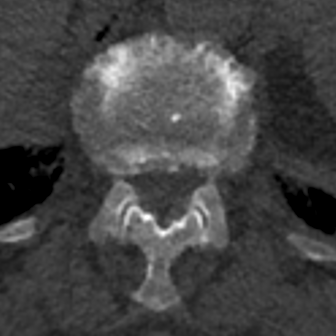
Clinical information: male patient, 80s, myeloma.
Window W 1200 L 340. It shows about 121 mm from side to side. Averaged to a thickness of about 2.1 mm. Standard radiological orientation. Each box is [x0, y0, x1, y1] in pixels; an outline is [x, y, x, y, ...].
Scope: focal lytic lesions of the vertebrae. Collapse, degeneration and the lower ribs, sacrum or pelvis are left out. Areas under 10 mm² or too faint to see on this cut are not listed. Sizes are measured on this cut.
Transverse CT image centered on the spine, conventional image; unenhanced low-dose dual-energy scan.
The slice lies in the thoracic and lumbar spine.
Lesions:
No focal lytic lesion is marked on this image.